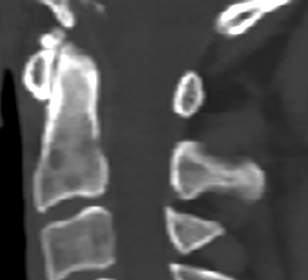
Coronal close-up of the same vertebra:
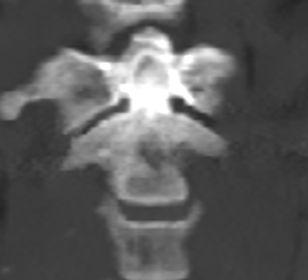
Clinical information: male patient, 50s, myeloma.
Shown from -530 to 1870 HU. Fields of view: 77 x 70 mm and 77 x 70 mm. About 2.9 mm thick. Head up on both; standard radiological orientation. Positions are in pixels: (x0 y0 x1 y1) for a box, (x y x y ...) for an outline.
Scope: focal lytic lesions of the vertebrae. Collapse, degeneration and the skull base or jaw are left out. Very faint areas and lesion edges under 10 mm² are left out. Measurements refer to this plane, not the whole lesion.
Sagittal and coronal CT close-ups of one vertebra, monoenergetic 40 keV image; low-dose technique without contrast.
Cervical spine.
The pictures are centered on C2. Neighbors in view: C1, C3 and C4.
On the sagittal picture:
Focal osteolytic lesion, 4 x 3 mm, at (49 151 60 167).
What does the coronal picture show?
6 x 4 mm focal osteolytic lesion, at (140 149 164 167).
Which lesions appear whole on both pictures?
Sagittal (49 151 60 167) matches coronal (140 149 164 167); AP 3 mm, transverse 6 mm, craniocaudal 5 mm.